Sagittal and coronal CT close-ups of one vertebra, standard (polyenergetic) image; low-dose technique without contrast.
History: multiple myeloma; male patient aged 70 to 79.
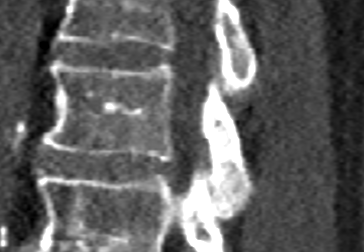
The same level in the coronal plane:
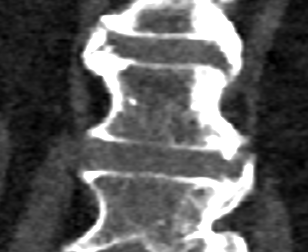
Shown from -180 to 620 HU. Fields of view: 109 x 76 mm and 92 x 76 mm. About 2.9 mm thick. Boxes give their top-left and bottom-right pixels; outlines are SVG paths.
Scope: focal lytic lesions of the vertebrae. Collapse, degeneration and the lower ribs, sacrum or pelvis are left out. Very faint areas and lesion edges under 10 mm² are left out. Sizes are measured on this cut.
Thoracic and lumbar spine.
The pictures are centered on L1. Neighbors in view: T12 and L2.
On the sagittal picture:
[{"label": "focal osteolytic lesion", "size": "8 by 5 mm", "location": "outline M73 125L82 127L85 136L77 143H61V138Z"},
{"label": "focal osteolytic lesion", "size": "10 by 6 mm", "location": "outline M60 186L68 187L72 192V204L64 219L57 215L53 207V193Z"}]
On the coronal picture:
[{"label": "focal osteolytic lesion", "size": "8 by 6 mm", "location": "outline M175 122L185 125L192 122L196 126L193 141L175 139L170 127Z"}]
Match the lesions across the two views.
The lesion at x1=60 y1=125 x2=85 y2=143 (sagittal) is the one at x1=170 y1=122 x2=197 y2=141 (coronal): 8 mm front to back, 8 mm side to side, 6 mm tall.